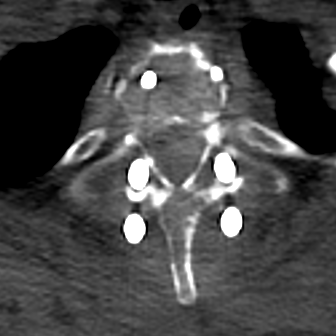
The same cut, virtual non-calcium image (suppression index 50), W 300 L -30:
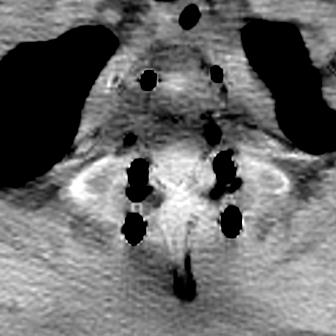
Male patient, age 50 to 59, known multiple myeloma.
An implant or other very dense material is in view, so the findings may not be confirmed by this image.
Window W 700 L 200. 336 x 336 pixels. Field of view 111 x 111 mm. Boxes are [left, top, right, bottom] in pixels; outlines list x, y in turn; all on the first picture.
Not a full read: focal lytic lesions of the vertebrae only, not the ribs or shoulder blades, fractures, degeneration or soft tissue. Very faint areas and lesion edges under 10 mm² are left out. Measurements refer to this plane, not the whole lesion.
First image: axial CT slice, enlarged on the vertebra, standard (polyenergetic) image; low-dose technique without contrast.
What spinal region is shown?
Region: thoracic spine.
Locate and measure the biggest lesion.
No lytic lesion was outlined on this cut.